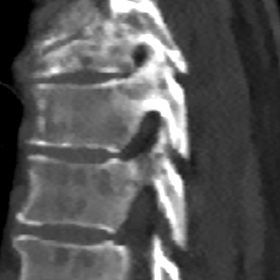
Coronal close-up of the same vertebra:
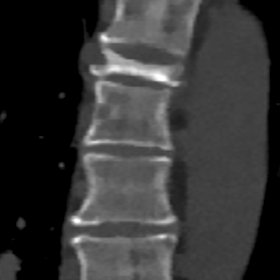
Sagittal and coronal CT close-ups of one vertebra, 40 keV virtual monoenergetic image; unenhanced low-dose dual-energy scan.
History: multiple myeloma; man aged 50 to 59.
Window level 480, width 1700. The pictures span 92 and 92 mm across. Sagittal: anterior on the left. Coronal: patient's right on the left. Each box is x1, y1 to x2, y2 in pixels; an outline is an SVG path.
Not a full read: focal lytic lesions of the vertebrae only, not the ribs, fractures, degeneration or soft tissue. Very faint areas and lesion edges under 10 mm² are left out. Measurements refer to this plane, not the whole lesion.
Thoracic spine.
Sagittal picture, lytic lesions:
7 x 4 mm focal lytic lesion, at x1=74 y1=46 x2=92 y2=66. Focal lytic lesion, 7 x 3 mm, at x1=45 y1=99 x2=54 y2=119. Focal lytic lesion, 5 x 3 mm, at x1=98 y1=180 x2=112 y2=193. Focal lytic lesion, 6 x 4 mm, at x1=55 y1=247 x2=68 y2=264. Focal lytic lesion, 10 x 6 mm, at x1=72 y1=251 x2=94 y2=277.
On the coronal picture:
5 x 3 mm focal lytic lesion, at x1=125 y1=5 x2=139 y2=15. Partly visible focal lytic lesion, outline M169 0H174L178 5L191 1L170 33L164 30Z. 12 x 6 mm focal lytic lesion, outline M112 92L126 94L130 99L123 104L113 106L109 110V116L102 118L98 111L106 103L105 98Z. Focal lytic lesion, 5 x 4 mm, at x1=113 y1=119 x2=127 y2=131.
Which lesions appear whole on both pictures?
The lesion at x1=45 y1=99 x2=54 y2=119 (sagittal) is the one at x1=98 y1=92 x2=130 y2=118 (coronal): 3 mm front to back, 11 mm side to side, 9 mm tall.